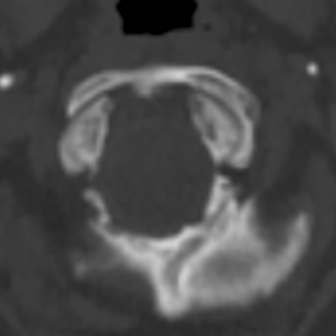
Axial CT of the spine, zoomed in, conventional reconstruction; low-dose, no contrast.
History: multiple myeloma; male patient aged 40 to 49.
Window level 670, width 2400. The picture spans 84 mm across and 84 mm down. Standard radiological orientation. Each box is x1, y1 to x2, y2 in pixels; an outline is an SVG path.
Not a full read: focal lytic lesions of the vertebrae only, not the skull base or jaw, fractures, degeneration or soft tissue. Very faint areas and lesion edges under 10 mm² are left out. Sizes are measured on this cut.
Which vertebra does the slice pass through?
This is C1.
The vertebra's cross-section is at x1=61 y1=66 x2=255 y2=175.
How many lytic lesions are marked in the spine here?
No lytic lesion was outlined on this cut.